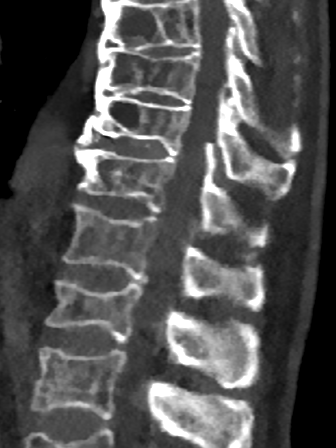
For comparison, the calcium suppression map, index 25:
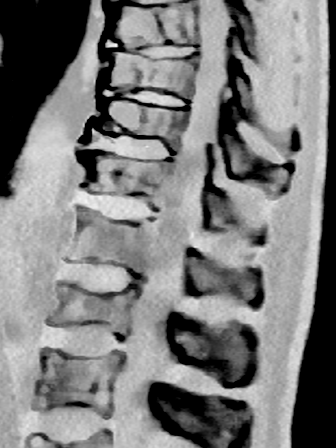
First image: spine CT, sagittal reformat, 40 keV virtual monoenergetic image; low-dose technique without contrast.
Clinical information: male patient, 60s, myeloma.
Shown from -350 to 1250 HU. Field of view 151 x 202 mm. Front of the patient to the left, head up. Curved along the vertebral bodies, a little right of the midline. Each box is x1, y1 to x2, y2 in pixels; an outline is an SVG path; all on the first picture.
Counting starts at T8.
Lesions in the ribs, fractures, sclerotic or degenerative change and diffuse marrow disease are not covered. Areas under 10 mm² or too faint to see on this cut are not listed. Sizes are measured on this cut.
Vertebrae in view: T8 to L3.
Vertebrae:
T8: x1=98 y1=0 x2=260 y2=64; T9: x1=96 y1=33 x2=299 y2=154; T10: x1=79 y1=88 x2=293 y2=197; T11: x1=74 y1=144 x2=266 y2=245; T12: x1=63 y1=204 x2=262 y2=309; L1: x1=46 y1=281 x2=258 y2=387; L2: x1=31 y1=348 x2=253 y2=447; L3: x1=24 y1=429 x2=112 y2=447
Lesions:
Focal osteolytic lesion, 1.9 x 1.6 cm, seen as 3 separate areas, of which the first was measured, x1=119 y1=7 x2=156 y2=42, x1=164 y1=10 x2=178 y2=35 and x1=185 y1=11 x2=193 y2=35. 2.9 x 1.5 cm focal osteolytic lesion, seen as 2 separate areas, of which the first was measured, x1=111 y1=53 x2=174 y2=86 and x1=175 y1=67 x2=190 y2=90. 2.2 x 1.2 cm focal osteolytic lesion, seen as 2 separate areas, of which the first was measured, outline M116 102L135 104L140 109V115L138 117V123L140 125L149 124L152 121L150 111L156 110L154 122L149 127V133L144 134L138 129H131L118 122L109 112V109Z and x1=160 y1=112 x2=171 y2=134. Focal osteolytic lesion, 1.4 x 0.8 cm, seen as 2 separate areas, of which the first was measured, x1=98 y1=160 x2=116 y2=190 and x1=126 y1=164 x2=140 y2=182. Focal osteolytic lesion, 1.5 x 1.0 cm, at x1=74 y1=227 x2=96 y2=256. 0.9 x 0.4 cm focal osteolytic lesion, at x1=126 y1=228 x2=136 y2=247. 1.3 x 1.0 cm focal osteolytic lesion, at x1=66 y1=293 x2=88 y2=320. Focal osteolytic lesion, 0.6 x 0.5 cm, at x1=114 y1=296 x2=125 y2=307. Focal osteolytic lesion, 1.6 x 0.6 cm, seen as 2 separate areas, of which the first was measured, x1=96 y1=372 x2=110 y2=407 and x1=46 y1=360 x2=54 y2=375. Partly visible focal osteolytic lesion, at x1=31 y1=438 x2=44 y2=447. Partly visible focal osteolytic lesion, at x1=96 y1=436 x2=108 y2=447.
Total: eleven focal osteolytic lesions.